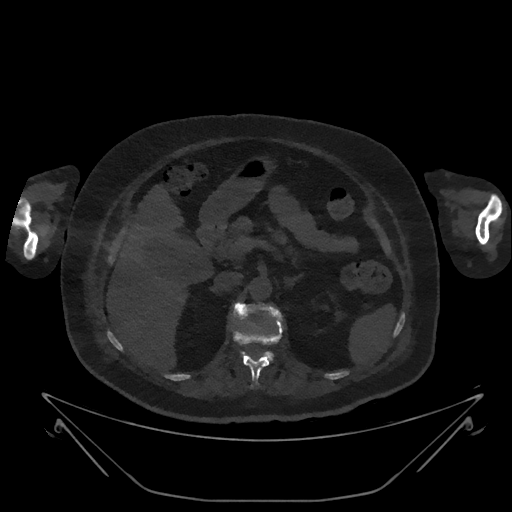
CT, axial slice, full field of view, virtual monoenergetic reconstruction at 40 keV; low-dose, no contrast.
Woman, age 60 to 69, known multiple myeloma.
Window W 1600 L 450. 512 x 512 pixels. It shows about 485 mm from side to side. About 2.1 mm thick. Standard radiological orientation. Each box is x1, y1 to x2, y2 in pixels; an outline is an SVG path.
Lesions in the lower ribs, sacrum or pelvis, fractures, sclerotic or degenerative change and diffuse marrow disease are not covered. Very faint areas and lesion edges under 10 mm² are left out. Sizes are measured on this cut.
Region: thoracic and lumbar spine.
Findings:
No focal lytic lesion is marked on this image.